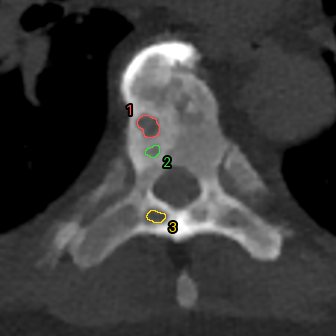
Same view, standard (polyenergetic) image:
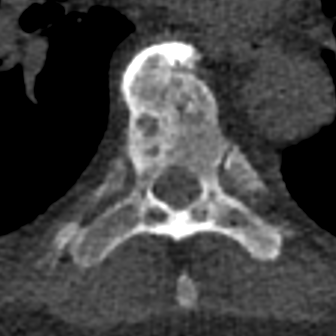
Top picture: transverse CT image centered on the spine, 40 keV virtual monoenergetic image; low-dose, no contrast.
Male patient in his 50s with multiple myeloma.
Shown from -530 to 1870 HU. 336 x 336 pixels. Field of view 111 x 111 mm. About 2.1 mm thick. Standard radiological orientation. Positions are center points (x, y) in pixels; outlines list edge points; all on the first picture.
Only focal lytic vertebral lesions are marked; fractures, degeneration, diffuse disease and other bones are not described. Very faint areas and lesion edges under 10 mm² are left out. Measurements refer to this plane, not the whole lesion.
The slice lies in the thoracic spine.
Levels in the slice: T6 and T7.
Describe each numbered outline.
1. 8 by 6 mm osteolytic lesion, at center (148, 126).
2. Osteolytic lesion, 5 by 3 mm, at center (152, 151).
3. Osteolytic lesion, 6 by 3 mm, at center (155, 216).